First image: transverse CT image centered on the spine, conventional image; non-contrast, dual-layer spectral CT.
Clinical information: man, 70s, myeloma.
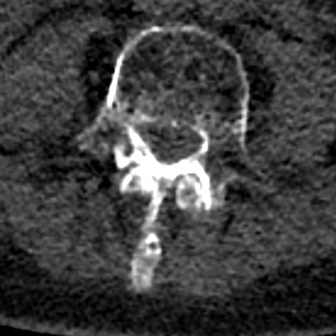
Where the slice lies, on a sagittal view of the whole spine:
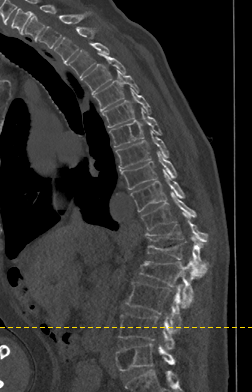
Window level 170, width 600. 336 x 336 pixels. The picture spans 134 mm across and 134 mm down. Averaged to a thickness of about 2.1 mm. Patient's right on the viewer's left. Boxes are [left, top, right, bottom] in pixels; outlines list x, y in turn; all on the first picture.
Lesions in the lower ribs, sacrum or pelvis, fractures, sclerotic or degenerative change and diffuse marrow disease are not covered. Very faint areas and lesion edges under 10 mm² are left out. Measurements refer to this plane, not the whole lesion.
Levels in the slice: L3 and L4.
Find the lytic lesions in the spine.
[{"label": "focal osteolytic lesion", "size": "7 x 6 mm", "location": "[103, 127, 119, 142]"},
{"label": "focal osteolytic lesion", "size": "26 x 17 mm", "location": "outline [146, 36, 153, 37, 163, 51, 163, 77, 159, 79, 151, 71, 143, 72, 143, 78, 150, 86, 132, 98, 120, 89, 122, 67, 125, 59, 137, 51, 137, 44]", "density": "about -30 HU inside"},
{"label": "focal osteolytic lesion", "size": "13 x 9 mm", "location": "outline [220, 88, 236, 89, 237, 109, 229, 118, 223, 118, 222, 113, 216, 109, 220, 100, 218, 91]", "density": "about -60 HU inside"},
{"label": "focal osteolytic lesion", "size": "7 x 4 mm", "location": "[217, 51, 233, 61]"}]